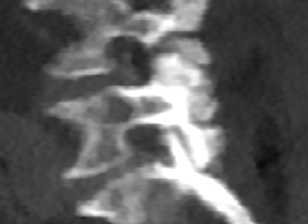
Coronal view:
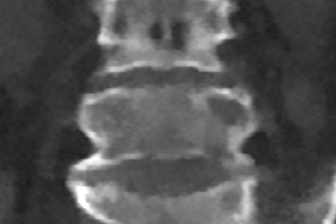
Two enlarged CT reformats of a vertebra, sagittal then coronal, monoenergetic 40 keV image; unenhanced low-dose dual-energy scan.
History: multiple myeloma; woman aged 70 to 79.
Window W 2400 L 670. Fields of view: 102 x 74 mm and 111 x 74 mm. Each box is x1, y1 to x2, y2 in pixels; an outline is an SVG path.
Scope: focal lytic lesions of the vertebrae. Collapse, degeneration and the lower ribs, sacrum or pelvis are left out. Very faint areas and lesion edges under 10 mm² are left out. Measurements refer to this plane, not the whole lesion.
Lumbar spine.
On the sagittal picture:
1.0 x 0.7 cm focal lytic lesion, at x1=107 y1=97 x2=132 y2=121.
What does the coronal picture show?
- 1.3 x 0.8 cm focal lytic lesion, at x1=207 y1=98 x2=244 y2=125.
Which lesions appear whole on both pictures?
Sagittal x1=107 y1=97 x2=132 y2=121 matches coronal x1=207 y1=98 x2=244 y2=125; AP 8 mm, transverse 12 mm, craniocaudal 9 mm.